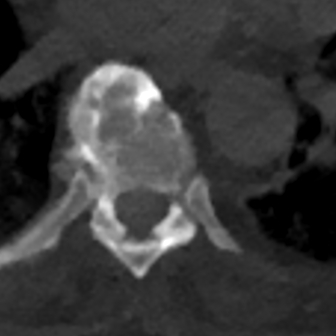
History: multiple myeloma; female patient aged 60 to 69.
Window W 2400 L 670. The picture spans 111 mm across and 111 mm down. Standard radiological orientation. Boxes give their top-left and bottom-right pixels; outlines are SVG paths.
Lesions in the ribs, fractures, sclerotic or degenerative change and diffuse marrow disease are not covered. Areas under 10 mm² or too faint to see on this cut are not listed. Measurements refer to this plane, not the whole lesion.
Axial CT slice, enlarged on the vertebra, monoenergetic 40 keV image; unenhanced low-dose dual-energy scan.
Region: thoracic spine.
Vertebra: x1=69 y1=64 x2=192 y2=236.
Recorded lesions:
8 mm osteolytic lesion, at x1=108 y1=83 x2=130 y2=97.
In all, one osteolytic lesion on this image.